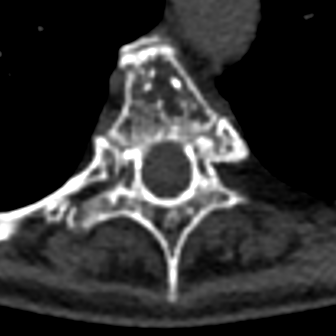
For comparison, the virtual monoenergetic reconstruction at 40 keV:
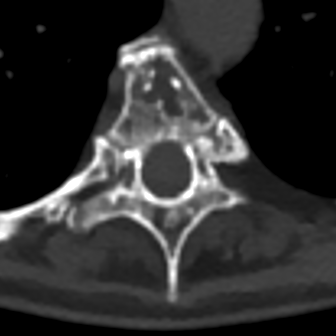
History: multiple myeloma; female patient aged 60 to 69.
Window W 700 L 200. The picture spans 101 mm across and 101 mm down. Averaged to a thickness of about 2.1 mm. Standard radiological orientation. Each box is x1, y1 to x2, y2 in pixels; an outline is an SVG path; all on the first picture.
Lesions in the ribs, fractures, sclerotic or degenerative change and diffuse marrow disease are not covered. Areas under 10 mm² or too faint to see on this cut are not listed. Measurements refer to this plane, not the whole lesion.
First image: spine CT, axial close-up, standard (polyenergetic) image; low-dose technique without contrast.
The slice lies in the thoracic spine.
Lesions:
- 20 x 15 mm osteolytic lesion, in 2 parts (size of the first), outline M156 58H162L175 67L176 75L170 79V85L178 90L183 79L186 88L195 97V101H178L182 115H168L161 99L146 102L132 95V85L138 79L143 90L151 88L154 69L148 63Z and x1=190 y1=107 x2=208 y2=122.